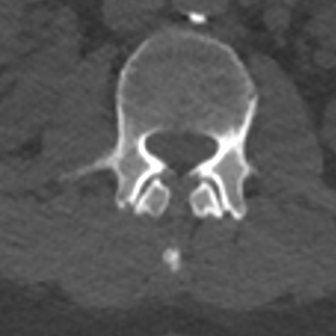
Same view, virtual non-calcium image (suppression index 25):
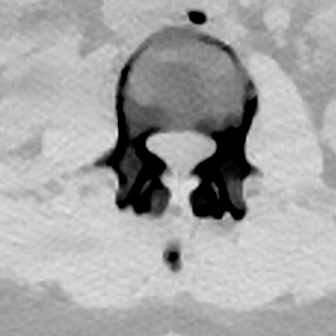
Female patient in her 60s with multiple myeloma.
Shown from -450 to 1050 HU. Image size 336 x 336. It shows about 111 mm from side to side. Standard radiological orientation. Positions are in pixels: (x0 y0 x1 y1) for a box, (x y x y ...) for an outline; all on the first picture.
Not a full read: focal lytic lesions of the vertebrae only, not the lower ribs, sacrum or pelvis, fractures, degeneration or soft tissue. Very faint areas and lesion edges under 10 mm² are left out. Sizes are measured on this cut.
Top picture: transverse CT image centered on the spine, standard (polyenergetic) image; unenhanced low-dose dual-energy scan.
Region: lumbar spine.
Levels in the slice: L2 and L3.
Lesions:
No lytic lesion is recorded on this cut.